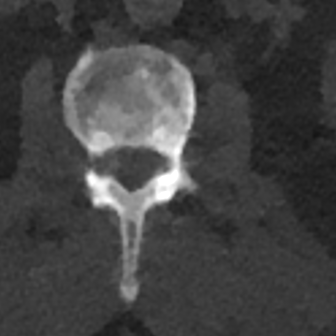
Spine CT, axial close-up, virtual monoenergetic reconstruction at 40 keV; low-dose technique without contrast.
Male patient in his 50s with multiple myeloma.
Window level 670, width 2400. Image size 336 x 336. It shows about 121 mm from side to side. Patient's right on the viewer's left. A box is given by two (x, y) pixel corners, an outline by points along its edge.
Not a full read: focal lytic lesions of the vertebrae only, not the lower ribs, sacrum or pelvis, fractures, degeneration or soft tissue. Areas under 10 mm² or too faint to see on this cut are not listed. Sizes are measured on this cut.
Lumbar spine.
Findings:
1.1 x 0.6 cm lytic lesion, outline (102, 70) (105, 70) (108, 76) (108, 79) (103, 82) (103, 89) (99, 93) (91, 91) (88, 95) (85, 92) (85, 87) (91, 78). 0.8 x 0.5 cm lytic lesion, at (150, 60)-(171, 74).
Total: two lytic lesions. Largest: 1.1 x 0.6 cm.